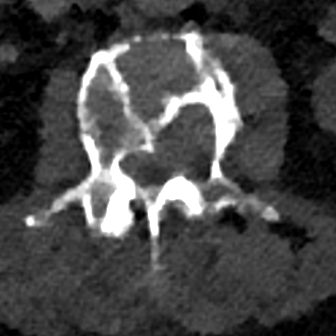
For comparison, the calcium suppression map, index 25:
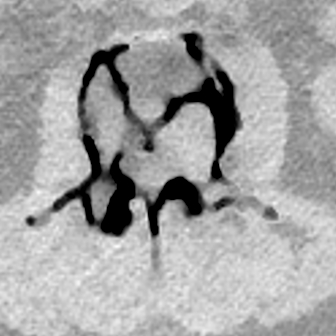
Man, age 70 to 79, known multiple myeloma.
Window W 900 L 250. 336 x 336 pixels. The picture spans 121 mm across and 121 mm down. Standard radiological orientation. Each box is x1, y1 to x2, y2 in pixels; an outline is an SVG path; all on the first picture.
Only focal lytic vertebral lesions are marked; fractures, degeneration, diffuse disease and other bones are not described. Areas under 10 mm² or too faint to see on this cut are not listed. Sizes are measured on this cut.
Top picture: transverse CT image centered on the spine, virtual monoenergetic reconstruction at 40 keV; low-dose technique without contrast.
Region: lumbar spine.
Recorded lesions:
| Finding | Size | Location |
|---|---|---|
| focal osteolytic lesion | 28 x 13 mm | x1=86 y1=85 x2=123 y2=162 |
| focal osteolytic lesion | 32 x 26 mm | seen as 2 separate areas, of which the first was measured, outline M163 39L185 43V55L193 67L196 83L184 92H165L161 97L163 111L146 121L132 110L129 86L116 67V59L128 52L133 42Z and outline M187 104H203L212 118L211 133L215 143L212 157L208 160L189 149H163L156 142L157 134L172 122Z |
| focal osteolytic lesion | 8 x 4 mm | x1=205 y1=186 x2=225 y2=201 |